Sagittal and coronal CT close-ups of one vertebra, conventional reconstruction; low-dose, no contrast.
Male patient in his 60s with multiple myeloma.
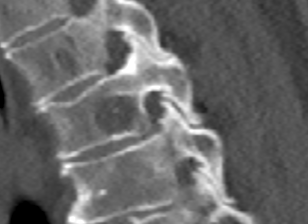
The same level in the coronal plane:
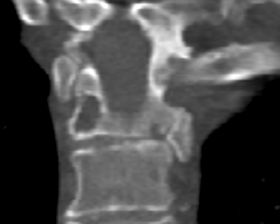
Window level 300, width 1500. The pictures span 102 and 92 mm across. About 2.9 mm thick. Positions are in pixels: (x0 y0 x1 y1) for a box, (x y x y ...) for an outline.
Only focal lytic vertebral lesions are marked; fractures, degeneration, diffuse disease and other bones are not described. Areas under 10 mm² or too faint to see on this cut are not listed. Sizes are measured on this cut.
The pictures show the thoracic spine.
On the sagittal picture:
Osteolytic lesion, 10 x 5 mm, seen as 2 separate areas, of which the first was measured, (56 48 76 74) and (39 47 52 79).
Osteolytic lesion, 12 x 5 mm, outline (75 106 84 108 88 114 90 137 78 128 80 120 69 112).
Osteolytic lesion, 14 x 12 mm, at (95 97 135 132).
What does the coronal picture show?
Osteolytic lesion, 12 x 8 mm, at (75 96 100 130).
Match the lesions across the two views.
The lesion at (95 97 135 132) (sagittal) is the one at (75 96 100 130) (coronal).